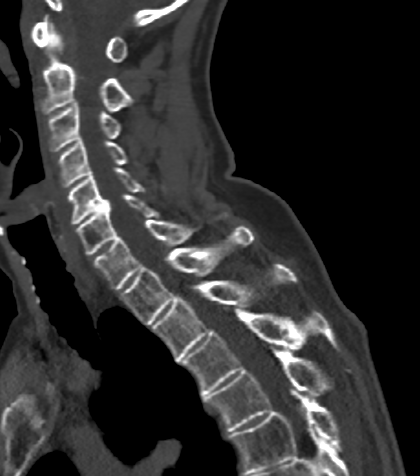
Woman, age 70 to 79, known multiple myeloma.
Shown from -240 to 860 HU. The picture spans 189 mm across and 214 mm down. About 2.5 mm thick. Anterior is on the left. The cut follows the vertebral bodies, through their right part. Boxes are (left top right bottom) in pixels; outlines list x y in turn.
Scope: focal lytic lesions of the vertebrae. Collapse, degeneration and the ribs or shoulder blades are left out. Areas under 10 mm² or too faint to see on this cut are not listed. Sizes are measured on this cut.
Sagittal reconstruction of a spine CT, standard (polyenergetic) image; non-contrast, dual-layer spectral CT.
Levels shown: C1 to T6.
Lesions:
- Focal lytic lesion, 9 x 6 mm, at (84 227 99 244).
- Focal lytic lesion, 10 x 5 mm, at (261 324 281 337).
- Focal lytic lesion, 10 x 5 mm, at (251 450 271 461).
- Focal lytic lesion, 16 x 8 mm, at (269 420 286 455).